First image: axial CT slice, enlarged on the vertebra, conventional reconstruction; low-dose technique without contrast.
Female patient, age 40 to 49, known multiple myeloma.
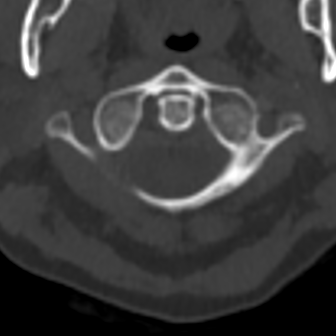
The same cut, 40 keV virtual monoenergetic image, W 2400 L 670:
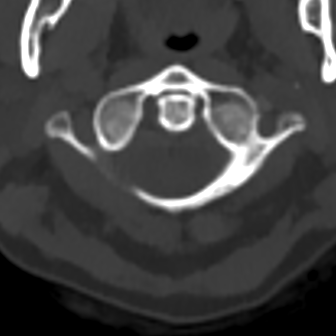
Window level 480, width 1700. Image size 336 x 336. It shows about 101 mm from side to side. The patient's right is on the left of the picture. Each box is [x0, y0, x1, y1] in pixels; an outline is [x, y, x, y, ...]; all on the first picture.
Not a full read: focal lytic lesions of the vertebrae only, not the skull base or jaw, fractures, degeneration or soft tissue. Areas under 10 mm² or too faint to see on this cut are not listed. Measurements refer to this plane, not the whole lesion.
The slice cuts parts of C1 and C2.
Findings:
No focal lytic lesion is marked on this image.